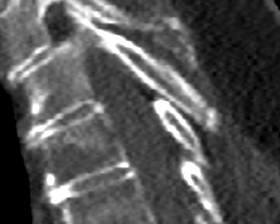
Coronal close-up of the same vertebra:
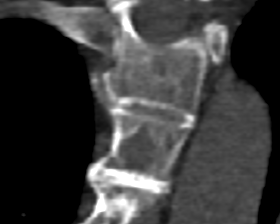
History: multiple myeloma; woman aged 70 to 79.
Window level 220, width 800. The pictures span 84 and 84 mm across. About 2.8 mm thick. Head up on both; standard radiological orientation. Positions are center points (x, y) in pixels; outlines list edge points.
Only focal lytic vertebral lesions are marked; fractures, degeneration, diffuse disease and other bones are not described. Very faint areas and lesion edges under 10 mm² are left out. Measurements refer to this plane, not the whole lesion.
Sagittal and coronal CT close-ups of one vertebra, conventional reconstruction; low-dose technique without contrast.
The pictures show the thoracic spine.
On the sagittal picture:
- 16 x 11 mm lytic lesion, at center (77, 161).
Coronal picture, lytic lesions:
14 x 11 mm lytic lesion, at center (137, 148).
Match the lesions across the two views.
The lesion at center (77, 161) (sagittal) is the one at center (137, 148) (coronal): 16 mm front to back, 11 mm side to side, 13 mm tall.